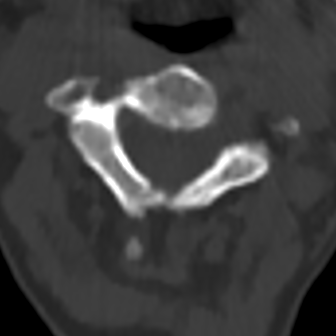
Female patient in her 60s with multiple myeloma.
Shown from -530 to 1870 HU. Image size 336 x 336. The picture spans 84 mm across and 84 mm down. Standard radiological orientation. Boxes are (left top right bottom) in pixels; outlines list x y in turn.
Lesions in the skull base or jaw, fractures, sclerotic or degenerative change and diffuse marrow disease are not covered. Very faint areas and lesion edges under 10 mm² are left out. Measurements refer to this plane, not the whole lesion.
Spine CT, axial close-up, monoenergetic 40 keV image; low-dose, no contrast.
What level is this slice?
Level: C2.
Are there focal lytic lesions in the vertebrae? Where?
No lytic lesion was outlined on this cut.